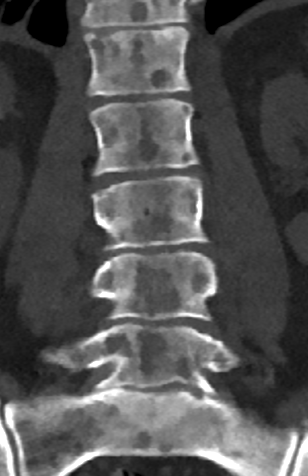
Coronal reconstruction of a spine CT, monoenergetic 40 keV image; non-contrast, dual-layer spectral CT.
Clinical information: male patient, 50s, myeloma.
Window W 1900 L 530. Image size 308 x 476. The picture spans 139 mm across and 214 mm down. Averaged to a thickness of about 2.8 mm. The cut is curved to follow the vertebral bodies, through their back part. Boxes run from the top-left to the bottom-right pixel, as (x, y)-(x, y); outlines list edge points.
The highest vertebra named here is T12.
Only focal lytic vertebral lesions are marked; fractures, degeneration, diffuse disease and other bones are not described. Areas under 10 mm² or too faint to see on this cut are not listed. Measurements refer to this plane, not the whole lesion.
The image shows T12 to L5.
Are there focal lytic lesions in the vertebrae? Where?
Focal lytic lesion, 9 x 5 mm, at (90, 38)-(105, 55). 10 x 8 mm focal lytic lesion, at (149, 69)-(170, 87). 19 x 9 mm focal lytic lesion, at (137, 120)-(156, 161). Focal lytic lesion, 16 x 10 mm, outline (166, 206) (166, 215) (168, 218) (172, 218) (174, 228) (170, 225) (170, 232) (164, 231) (161, 234) (157, 231) (156, 227) (153, 227) (151, 215) (145, 215) (145, 208) (149, 213) (158, 216) (165, 212). Focal lytic lesion, 28 x 19 mm, in 2 parts (size of the first), outline (140, 259) (143, 259) (151, 269) (162, 269) (170, 273) (169, 278) (164, 281) (164, 285) (163, 274) (158, 275) (157, 291) (168, 293) (174, 285) (179, 298) (178, 307) (166, 308) (152, 315) (145, 312) (147, 307) (145, 298) (137, 296) (137, 293) (133, 291) (136, 285) (137, 261) and (126, 298)-(138, 312). 20 x 13 mm focal lytic lesion, in 2 parts (size of the first), outline (140, 331) (143, 331) (145, 335) (147, 332) (158, 334) (162, 337) (166, 345) (164, 352) (157, 349) (155, 354) (150, 355) (150, 364) (158, 366) (151, 369) (149, 374) (146, 374) (139, 368) (141, 365) (141, 358) (139, 355) (143, 342) (137, 337) (137, 334) and (106, 334)-(131, 356). 10 x 5 mm focal lytic lesion, at (178, 357)-(189, 378).
Summary: seven focal lytic lesions. Largest: 28 x 19 mm.